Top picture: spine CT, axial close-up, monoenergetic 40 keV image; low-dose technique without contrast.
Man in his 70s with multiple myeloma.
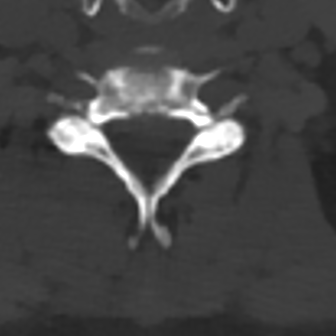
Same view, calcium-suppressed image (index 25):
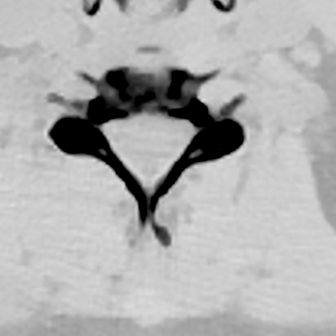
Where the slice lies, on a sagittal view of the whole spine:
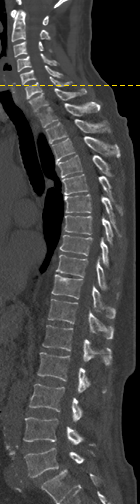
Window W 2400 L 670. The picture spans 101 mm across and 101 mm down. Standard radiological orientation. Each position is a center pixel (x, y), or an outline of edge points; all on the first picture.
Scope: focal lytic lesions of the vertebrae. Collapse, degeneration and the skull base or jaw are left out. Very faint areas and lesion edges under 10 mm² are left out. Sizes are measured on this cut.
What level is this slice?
The slice cuts parts of C6 and C7.
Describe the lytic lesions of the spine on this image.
No lytic lesion is recorded on this cut.